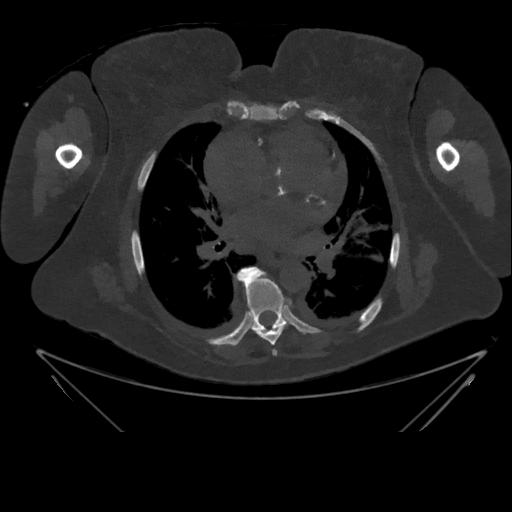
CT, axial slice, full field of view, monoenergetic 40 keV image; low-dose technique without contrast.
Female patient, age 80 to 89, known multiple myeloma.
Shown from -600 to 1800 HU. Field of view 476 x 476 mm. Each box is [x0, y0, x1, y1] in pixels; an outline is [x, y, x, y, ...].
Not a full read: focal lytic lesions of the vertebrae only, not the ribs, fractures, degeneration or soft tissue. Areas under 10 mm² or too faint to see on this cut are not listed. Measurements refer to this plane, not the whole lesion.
Thoracic spine.
The vertebra's cross-section is at [238, 268, 285, 330].
Findings:
No focal lytic lesion is marked on this image.